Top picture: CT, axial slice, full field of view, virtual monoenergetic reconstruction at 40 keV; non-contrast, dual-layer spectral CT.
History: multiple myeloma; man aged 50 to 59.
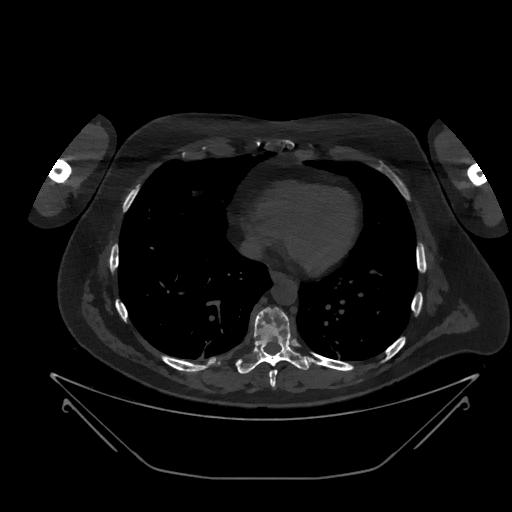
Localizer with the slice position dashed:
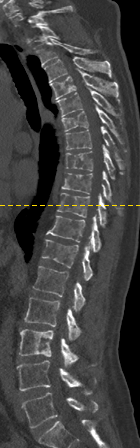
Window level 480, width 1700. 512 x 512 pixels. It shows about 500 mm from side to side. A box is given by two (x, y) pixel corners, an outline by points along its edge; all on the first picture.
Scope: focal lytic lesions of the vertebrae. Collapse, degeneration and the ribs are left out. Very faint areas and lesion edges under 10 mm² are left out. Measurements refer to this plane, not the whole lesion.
Levels in the slice: T9 and T10.
The vertebra's cross-section is at (237, 307)-(308, 372).
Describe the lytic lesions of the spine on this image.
7 x 5 mm focal osteolytic lesion, at (255, 335)-(260, 340). 15 x 10 mm focal osteolytic lesion, seen as 3 separate areas, of which the first was measured, (274, 314)-(286, 326), (262, 313)-(271, 323) and (257, 324)-(262, 328). 9 x 8 mm focal osteolytic lesion, seen as 2 separate areas, of which the first was measured, (279, 329)-(286, 337) and (272, 336)-(277, 341).
In all, three focal osteolytic lesions on this image. The largest measures 15 x 10 mm.